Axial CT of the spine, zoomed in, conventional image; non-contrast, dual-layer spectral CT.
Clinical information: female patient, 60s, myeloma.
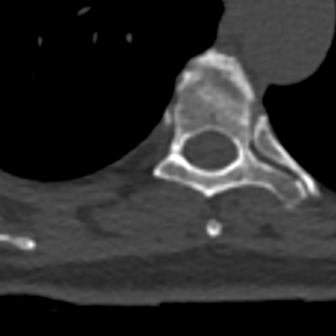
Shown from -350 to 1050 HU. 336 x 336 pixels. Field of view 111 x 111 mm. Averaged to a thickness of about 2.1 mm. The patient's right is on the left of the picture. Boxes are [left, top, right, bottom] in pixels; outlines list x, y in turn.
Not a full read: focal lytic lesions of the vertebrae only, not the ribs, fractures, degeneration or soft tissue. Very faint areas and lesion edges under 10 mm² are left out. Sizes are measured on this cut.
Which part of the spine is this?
The slice lies in the thoracic spine.
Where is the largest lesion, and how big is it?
No lytic lesion is recorded on this cut.